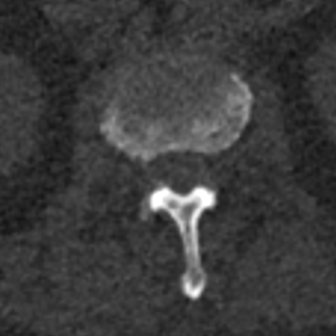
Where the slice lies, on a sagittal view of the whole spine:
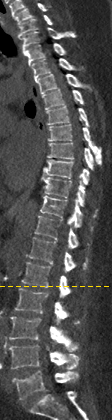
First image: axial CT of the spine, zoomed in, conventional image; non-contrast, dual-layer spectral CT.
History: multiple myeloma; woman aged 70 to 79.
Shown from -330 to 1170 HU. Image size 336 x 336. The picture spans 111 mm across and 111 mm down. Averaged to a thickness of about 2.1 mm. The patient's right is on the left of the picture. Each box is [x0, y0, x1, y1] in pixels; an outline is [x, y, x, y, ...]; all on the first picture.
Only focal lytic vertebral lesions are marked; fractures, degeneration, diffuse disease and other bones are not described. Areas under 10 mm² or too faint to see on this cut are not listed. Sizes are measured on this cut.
The slice passes through L1.
The vertebra's cross-section is at [100, 77, 250, 299].
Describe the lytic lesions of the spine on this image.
No focal lytic lesion is marked on this image.